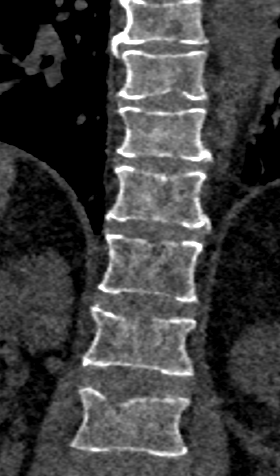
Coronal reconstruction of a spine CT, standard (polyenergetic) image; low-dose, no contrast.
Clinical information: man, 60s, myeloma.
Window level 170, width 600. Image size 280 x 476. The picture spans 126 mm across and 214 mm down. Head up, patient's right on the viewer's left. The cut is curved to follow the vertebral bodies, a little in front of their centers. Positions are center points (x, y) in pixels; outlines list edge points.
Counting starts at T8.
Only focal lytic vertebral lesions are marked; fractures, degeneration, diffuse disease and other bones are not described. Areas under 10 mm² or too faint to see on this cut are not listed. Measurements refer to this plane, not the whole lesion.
Levels shown: T8 to L2.
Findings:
Osteolytic lesion, 13 x 7 mm, seen as 2 separate areas, of which the first was measured, center (148, 14) and center (151, 25).
Osteolytic lesion, 10 x 8 mm, at center (175, 30).
Osteolytic lesion, 5 x 3 mm, at center (155, 62).
Osteolytic lesion, 12 x 9 mm, at center (183, 80).
Osteolytic lesion, 12 x 6 mm, at center (163, 195).
Osteolytic lesion, 17 x 10 mm, at center (170, 278).
Osteolytic lesion, 11 x 7 mm, at center (105, 341).